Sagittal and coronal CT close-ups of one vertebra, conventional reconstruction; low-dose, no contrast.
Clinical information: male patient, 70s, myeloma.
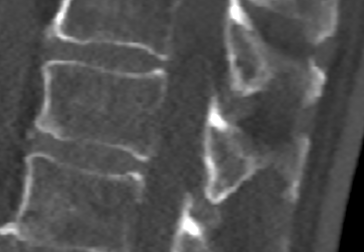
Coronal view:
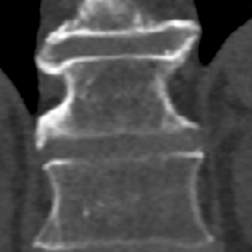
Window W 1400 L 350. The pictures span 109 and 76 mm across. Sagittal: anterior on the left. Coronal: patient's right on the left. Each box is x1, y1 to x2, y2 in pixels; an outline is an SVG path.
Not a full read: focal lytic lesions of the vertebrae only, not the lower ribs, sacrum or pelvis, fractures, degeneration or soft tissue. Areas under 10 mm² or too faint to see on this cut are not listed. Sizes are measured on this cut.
Thoracic and lumbar spine.
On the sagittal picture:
10 x 8 mm lytic lesion, outline M61 70L71 76L77 75L81 84L78 91L65 103H60L54 98V86L57 74Z; about 40 HU inside.
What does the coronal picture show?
- 18 x 9 mm lytic lesion, outline M113 62L148 78L144 83H129L109 95H100L92 90L91 86L100 72Z; about 40 HU inside.
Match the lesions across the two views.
The lesion at x1=54 y1=70 x2=81 y2=103 (sagittal) is the one at x1=91 y1=62 x2=148 y2=95 (coronal): 8 mm front to back, 17 mm side to side, 10 mm tall.